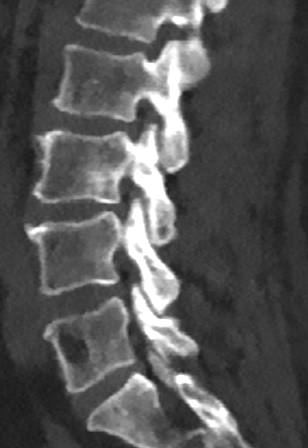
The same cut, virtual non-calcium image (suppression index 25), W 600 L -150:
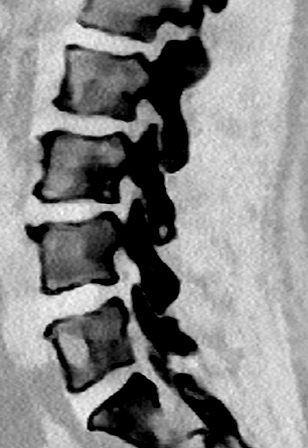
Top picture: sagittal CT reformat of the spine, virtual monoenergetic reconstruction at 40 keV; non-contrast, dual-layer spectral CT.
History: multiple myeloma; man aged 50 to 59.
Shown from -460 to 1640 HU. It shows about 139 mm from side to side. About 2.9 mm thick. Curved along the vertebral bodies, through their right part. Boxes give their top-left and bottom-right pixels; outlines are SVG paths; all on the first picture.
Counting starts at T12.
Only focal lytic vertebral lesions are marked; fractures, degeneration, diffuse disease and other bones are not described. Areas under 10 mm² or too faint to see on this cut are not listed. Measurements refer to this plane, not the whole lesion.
The image shows T12 to L5.
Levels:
T12: x1=206 y1=0 x2=225 y2=11; L1: x1=76 y1=0 x2=208 y2=77; L2: x1=52 y1=41 x2=188 y2=170; L3: x1=33 y1=125 x2=175 y2=244; L4: x1=26 y1=199 x2=179 y2=313; L5: x1=44 y1=287 x2=197 y2=390
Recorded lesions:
| Label | Size on this cut | Position |
|---|---|---|
| lytic lesion | 9 by 4 mm | x1=72 y1=84 x2=83 y2=103 |
| lytic lesion | 12 by 9 mm | x1=102 y1=67 x2=126 y2=90 |
| lytic lesion | 22 by 11 mm | x1=59 y1=328 x2=88 y2=370 |